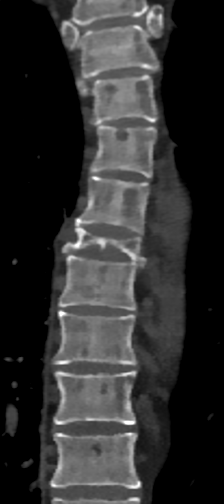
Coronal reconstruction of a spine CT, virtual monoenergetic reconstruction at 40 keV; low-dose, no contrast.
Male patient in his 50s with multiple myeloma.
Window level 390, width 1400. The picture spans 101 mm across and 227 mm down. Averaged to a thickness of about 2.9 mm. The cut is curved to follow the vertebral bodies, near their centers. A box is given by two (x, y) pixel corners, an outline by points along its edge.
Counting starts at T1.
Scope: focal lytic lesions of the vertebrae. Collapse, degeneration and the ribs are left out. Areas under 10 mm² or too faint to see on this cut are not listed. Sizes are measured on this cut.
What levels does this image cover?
Vertebrae in view: T1 to T11.
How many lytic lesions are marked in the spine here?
Seven lytic lesions.
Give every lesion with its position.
Lytic lesion, 5 by 3 mm, seen as 2 separate areas, of which the first was measured, (134, 32)-(141, 41) and (142, 53)-(152, 61).
Lytic lesion, 5 by 4 mm, at (105, 84)-(116, 93).
Lytic lesion, 16 by 6 mm, at (136, 81)-(150, 113).
Lytic lesion, 6 by 5 mm, at (116, 129)-(128, 140).
Lytic lesion, 13 by 7 mm, at (123, 189)-(137, 215).
Lytic lesion, 8 by 4 mm, at (97, 266)-(107, 282).
Lytic lesion, 9 by 4 mm, at (115, 377)-(124, 395).